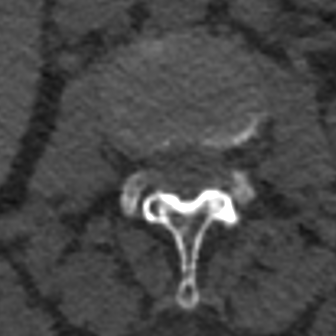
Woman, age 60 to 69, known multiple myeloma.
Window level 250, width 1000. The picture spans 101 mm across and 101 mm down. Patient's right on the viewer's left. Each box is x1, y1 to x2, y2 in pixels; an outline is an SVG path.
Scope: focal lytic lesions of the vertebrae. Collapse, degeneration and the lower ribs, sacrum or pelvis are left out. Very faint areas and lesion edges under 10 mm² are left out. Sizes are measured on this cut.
Axial CT of the spine, zoomed in, conventional image; unenhanced low-dose dual-energy scan.
Region: lumbar spine.
Vertebra: x1=143 y1=129 x2=252 y2=307.
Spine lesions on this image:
No focal lytic lesion is marked on this image.